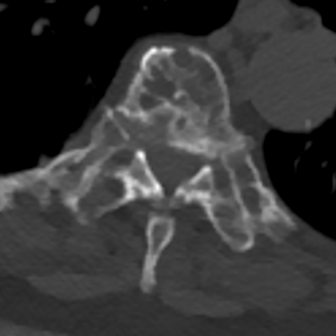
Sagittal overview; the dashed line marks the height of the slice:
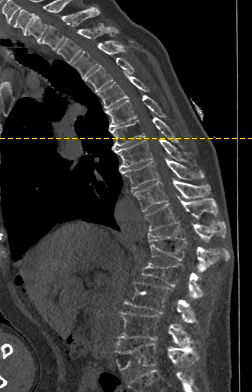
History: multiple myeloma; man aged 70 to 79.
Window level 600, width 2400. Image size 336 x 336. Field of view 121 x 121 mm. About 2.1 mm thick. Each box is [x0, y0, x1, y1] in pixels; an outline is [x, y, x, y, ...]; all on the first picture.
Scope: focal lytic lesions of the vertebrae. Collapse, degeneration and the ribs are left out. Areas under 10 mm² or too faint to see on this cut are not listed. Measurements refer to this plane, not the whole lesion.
Top picture: spine CT, axial close-up, monoenergetic 40 keV image; low-dose technique without contrast.
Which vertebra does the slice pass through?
Levels in the slice: T7 and T8.
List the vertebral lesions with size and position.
22 by 11 mm focal lytic lesion, in 2 parts (size of the first), outline [182, 49, 194, 59, 209, 65, 215, 75, 215, 79, 210, 82, 209, 87, 201, 86, 199, 88, 203, 97, 209, 96, 209, 102, 205, 105, 195, 102, 186, 87, 187, 81, 194, 79, 199, 71, 196, 68, 179, 67, 173, 58, 173, 55] and outline [152, 68, 157, 68, 174, 85, 174, 90, 171, 98, 155, 94, 155, 104, 146, 108, 140, 104, 140, 96, 150, 93, 144, 81, 153, 80].